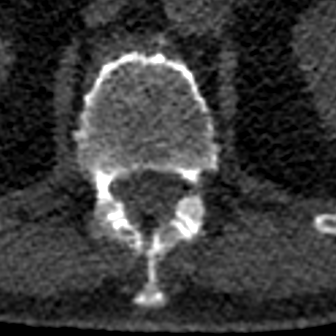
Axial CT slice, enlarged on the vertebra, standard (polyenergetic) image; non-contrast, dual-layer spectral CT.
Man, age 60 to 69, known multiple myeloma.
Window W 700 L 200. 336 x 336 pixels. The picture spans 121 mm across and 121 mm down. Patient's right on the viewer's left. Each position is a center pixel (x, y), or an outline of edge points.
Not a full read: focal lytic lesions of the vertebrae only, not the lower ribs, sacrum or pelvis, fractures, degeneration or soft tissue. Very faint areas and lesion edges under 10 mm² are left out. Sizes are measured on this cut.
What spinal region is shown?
The slice lies in the thoracic and lumbar spine.
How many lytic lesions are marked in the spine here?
One osteolytic lesion.
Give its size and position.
0.9 x 0.6 cm osteolytic lesion, at center (154, 95).